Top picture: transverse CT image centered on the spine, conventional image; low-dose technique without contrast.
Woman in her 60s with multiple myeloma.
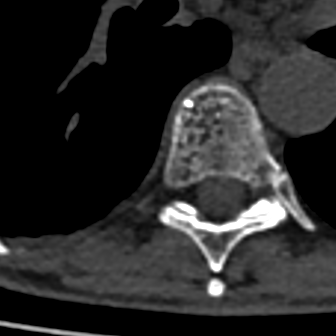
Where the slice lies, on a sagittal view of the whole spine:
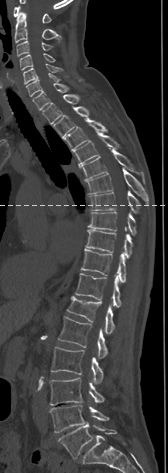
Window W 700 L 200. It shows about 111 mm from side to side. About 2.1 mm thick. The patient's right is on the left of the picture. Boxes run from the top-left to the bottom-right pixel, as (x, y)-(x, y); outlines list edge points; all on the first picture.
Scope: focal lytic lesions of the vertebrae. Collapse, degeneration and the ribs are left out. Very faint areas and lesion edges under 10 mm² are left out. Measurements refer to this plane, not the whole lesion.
The slice cuts parts of T7 and T8.
Lesions:
Focal osteolytic lesion, 1.0 x 0.6 cm, seen as 3 separate areas, of which the first was measured, outline (188, 119) (195, 122) (203, 119) (209, 125) (210, 136) (203, 144) (199, 143) (199, 137) (204, 132) (204, 128) (185, 126) (184, 123), (196, 92)-(230, 105) and (203, 104)-(222, 115). Focal osteolytic lesion, 0.6 x 0.4 cm, at (255, 163)-(269, 178).
Total: two focal osteolytic lesions. The largest measures 1.0 x 0.6 cm.